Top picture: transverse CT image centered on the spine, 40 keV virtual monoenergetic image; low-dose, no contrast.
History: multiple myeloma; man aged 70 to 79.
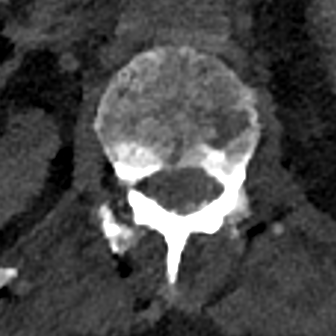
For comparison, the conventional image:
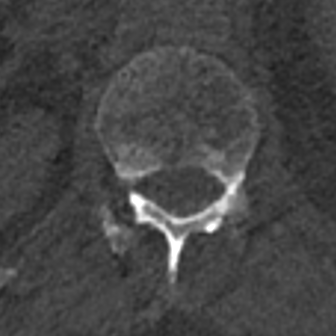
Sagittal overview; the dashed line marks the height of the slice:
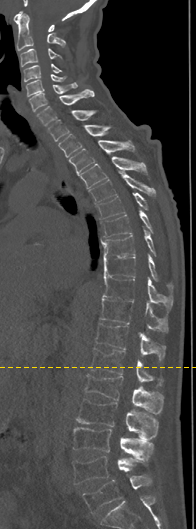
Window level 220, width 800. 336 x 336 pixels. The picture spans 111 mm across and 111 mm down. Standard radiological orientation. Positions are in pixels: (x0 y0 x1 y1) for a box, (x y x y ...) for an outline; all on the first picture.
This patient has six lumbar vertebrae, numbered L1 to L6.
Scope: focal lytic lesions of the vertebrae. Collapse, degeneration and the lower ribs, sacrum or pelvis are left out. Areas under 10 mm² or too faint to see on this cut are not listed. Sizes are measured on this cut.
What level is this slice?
Level: L1.
Vertebra: (94 47 259 281).
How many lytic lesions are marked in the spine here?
Two focal osteolytic lesions.
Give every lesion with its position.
18 x 11 mm focal osteolytic lesion, outline (157 81 158 89 154 95 158 98 159 105 164 105 167 100 175 97 182 104 182 109 178 110 174 106 166 113 160 114 158 119 154 119 148 115 148 112 151 109 158 110 159 106 154 104 152 99 143 96 131 98 130 92 154 88).
15 x 11 mm focal osteolytic lesion, at (210 110 247 146).